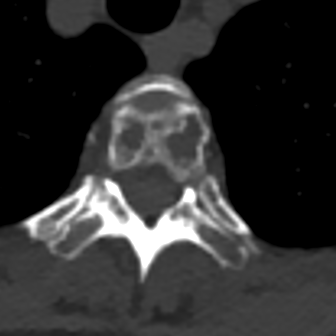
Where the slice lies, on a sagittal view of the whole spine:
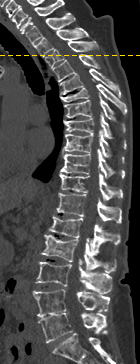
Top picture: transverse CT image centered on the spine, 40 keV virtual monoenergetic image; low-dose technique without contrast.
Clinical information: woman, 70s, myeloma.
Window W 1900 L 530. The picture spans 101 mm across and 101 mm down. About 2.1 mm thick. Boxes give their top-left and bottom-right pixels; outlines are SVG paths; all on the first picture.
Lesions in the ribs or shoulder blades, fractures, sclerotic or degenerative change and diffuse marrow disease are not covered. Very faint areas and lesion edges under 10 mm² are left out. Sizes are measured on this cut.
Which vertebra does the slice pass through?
The slice cuts parts of T2, T3 and T4.
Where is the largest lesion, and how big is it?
Focal osteolytic lesion, 14 x 10 mm, at x1=167 y1=115 x2=202 y2=158.
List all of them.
Focal osteolytic lesion, 9 x 7 mm, at x1=118 y1=120 x2=143 y2=148.
Focal osteolytic lesion, 14 x 10 mm, at x1=167 y1=115 x2=202 y2=158.